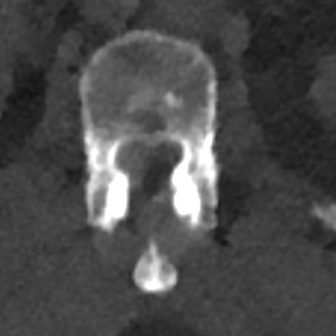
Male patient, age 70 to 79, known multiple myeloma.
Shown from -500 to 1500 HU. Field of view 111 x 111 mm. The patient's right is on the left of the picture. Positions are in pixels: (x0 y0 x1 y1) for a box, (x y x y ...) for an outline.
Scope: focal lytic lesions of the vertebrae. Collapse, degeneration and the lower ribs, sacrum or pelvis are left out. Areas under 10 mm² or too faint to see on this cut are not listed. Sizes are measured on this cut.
Axial CT of the spine, zoomed in, virtual monoenergetic reconstruction at 40 keV; low-dose, no contrast.
The slice lies in the thoracic and lumbar spine.
Levels in the slice: T12 and L1.
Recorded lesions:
12 mm focal osteolytic lesion, outline (137 110 153 110 163 117 166 126 153 133 144 132 144 127 132 120 132 115).